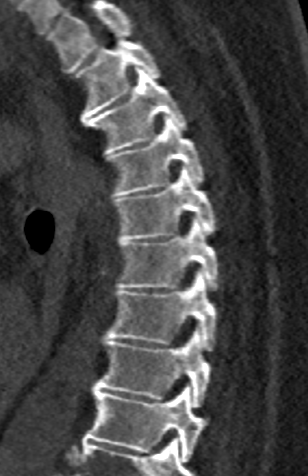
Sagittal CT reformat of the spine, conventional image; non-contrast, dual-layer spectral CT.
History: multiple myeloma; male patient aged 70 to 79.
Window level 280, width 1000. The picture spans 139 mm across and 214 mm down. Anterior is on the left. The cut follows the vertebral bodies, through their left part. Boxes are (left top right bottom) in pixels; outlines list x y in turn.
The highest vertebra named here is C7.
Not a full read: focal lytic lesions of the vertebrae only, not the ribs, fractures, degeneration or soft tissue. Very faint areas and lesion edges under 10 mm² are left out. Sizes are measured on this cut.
The image shows C7 to T10.
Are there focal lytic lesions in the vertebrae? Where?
Lytic lesion, 9 mm, at (146 251 158 269).
Lytic lesion, partly visible, seen as 2 separate areas, (89 450 136 475) and (57 462 75 475).